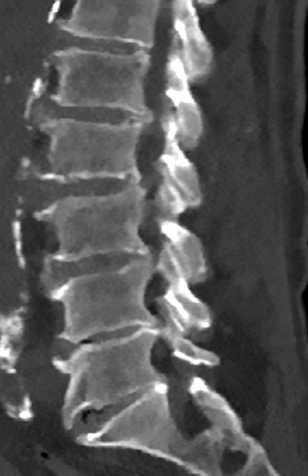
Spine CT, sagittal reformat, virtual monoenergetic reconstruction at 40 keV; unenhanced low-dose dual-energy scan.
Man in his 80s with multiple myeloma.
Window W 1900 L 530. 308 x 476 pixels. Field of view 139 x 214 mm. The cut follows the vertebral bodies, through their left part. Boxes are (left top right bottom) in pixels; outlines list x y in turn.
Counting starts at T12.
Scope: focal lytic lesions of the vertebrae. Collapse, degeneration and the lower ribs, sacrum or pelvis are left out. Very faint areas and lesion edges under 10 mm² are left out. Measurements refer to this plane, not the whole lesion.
Vertebrae in view: T12 to L5.
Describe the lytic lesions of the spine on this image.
No lytic lesion was outlined on this cut.